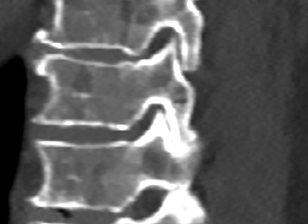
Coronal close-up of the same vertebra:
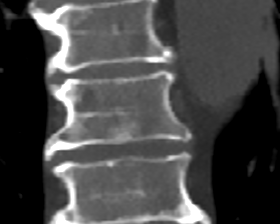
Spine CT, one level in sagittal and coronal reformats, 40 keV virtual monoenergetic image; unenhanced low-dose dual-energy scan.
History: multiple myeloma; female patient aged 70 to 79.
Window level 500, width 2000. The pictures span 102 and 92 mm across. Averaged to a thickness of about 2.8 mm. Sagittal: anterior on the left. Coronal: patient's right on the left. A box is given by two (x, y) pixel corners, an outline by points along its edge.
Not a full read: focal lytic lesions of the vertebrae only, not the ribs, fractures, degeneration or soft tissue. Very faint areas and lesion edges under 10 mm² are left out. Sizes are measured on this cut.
The pictures show the thoracic spine.
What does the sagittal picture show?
Focal osteolytic lesion, partly shown, at (120, 0)-(133, 22). Focal osteolytic lesion, 9 x 6 mm, outline (81, 66) (85, 67) (91, 77) (90, 91) (79, 91) (72, 84).
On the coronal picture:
Focal osteolytic lesion, 7 x 4 mm, at (132, 34)-(145, 54). 9 x 6 mm focal osteolytic lesion, at (76, 86)-(97, 111).
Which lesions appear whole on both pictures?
Sagittal (72, 66)-(91, 91) matches coronal (76, 86)-(97, 111); AP 6 mm, transverse 7 mm, craniocaudal 8 mm.